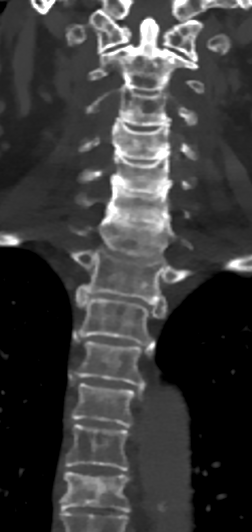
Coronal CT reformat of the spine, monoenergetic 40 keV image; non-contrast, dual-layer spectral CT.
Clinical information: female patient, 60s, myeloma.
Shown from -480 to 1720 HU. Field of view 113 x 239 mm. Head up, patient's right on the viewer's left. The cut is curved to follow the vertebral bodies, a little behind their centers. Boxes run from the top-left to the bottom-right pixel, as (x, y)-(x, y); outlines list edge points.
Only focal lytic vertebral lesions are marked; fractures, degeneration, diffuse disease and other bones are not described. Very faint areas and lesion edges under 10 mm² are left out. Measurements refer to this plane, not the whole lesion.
The image shows C1 to T7.
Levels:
C1: (66, 10)-(229, 61); C2: (89, 18)-(203, 92); C3: (87, 87)-(197, 125); C4: (80, 118)-(197, 159); C5: (81, 154)-(194, 192); C6: (77, 185)-(190, 222); C7: (73, 213)-(191, 257); T1: (87, 249)-(160, 302); T2: (80, 299)-(148, 343); T3: (76, 341)-(141, 384); T4: (72, 384)-(133, 425); T5: (66, 425)-(126, 469); T6: (61, 472)-(128, 511); T7: (60, 513)-(126, 531)
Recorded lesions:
- 10 mm osteolytic lesion, at (134, 76)-(154, 86).
- 5 mm osteolytic lesion, at (125, 91)-(131, 102).
- 7 mm osteolytic lesion, at (142, 101)-(156, 112).
- 10 mm osteolytic lesion, at (117, 356)-(130, 375).
- 10 mm osteolytic lesion, at (79, 433)-(90, 455).
- 10 mm osteolytic lesion, at (102, 492)-(124, 501).
- Partly shown osteolytic lesion, at (102, 524)-(117, 531).